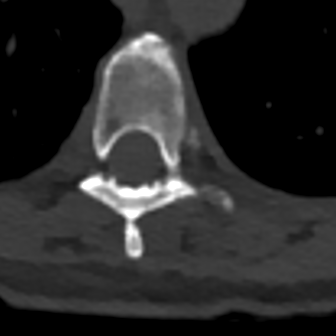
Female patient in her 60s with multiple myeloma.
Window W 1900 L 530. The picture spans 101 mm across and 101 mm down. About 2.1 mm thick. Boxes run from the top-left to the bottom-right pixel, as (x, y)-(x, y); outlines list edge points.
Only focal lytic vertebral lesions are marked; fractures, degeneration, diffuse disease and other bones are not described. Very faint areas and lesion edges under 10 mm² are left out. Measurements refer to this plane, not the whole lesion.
Transverse CT image centered on the spine, monoenergetic 40 keV image; low-dose technique without contrast.
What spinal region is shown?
The slice lies in the thoracic spine.
Levels in the slice: T4 and T5.
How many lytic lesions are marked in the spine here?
One focal osteolytic lesion.
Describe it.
- Focal osteolytic lesion, 6 by 4 mm, at (106, 117)-(120, 134).